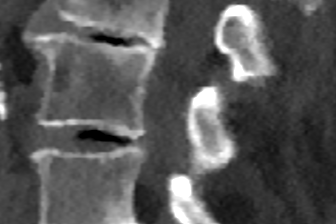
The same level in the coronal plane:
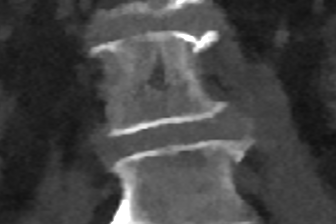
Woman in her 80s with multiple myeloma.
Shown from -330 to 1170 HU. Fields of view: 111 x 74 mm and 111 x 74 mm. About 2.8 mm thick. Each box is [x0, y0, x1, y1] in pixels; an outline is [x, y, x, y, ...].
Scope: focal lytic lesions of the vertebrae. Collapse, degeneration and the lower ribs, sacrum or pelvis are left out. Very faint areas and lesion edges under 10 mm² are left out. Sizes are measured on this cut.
Sagittal and coronal CT close-ups of one vertebra, virtual monoenergetic reconstruction at 40 keV; low-dose, no contrast.
The pictures show the lumbar spine.
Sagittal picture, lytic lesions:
[{"label": "lytic lesion", "size": "13 x 6 mm", "location": "[53, 54, 73, 91]"}]
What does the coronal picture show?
[{"label": "lytic lesion", "size": "12 x 7 mm", "location": "[148, 53, 169, 90]"},
{"label": "lytic lesion", "size": "12 x 5 mm", "location": "[178, 151, 211, 166]"}]
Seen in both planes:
The lesion at [53, 54, 73, 91] (sagittal) is the one at [148, 53, 169, 90] (coronal): 7 mm front to back, 7 mm side to side, 12 mm tall.